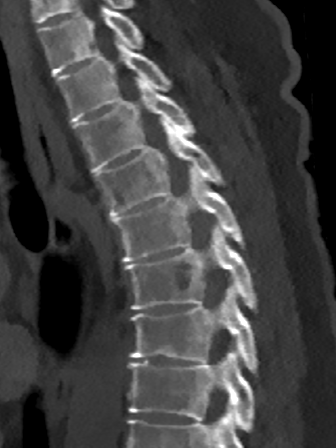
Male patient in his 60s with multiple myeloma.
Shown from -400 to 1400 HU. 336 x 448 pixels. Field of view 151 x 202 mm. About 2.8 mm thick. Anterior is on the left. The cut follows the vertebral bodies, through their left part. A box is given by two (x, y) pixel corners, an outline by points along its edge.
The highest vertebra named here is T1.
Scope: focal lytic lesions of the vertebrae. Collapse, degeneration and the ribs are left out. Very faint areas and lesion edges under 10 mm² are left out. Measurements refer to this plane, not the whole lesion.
Sagittal CT reformat of the spine, 40 keV virtual monoenergetic image; non-contrast, dual-layer spectral CT.
The image shows T1 to T10.
Levels:
T1: (30, 0)-(134, 22)
T2: (39, 9)-(142, 74)
T3: (58, 45)-(170, 121)
T4: (74, 80)-(195, 169)
T5: (95, 121)-(224, 215)
T6: (112, 168)-(241, 260)
T7: (125, 227)-(256, 308)
T8: (131, 290)-(256, 370)
T9: (129, 353)-(254, 431)
T10: (127, 412)-(243, 447)
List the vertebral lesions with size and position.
[{"label": "osteolytic lesion", "size": "13 mm", "location": "(106, 181)-(124, 204)"},
{"label": "osteolytic lesion", "size": "12 mm", "location": "(173, 264)-(189, 289)"}]